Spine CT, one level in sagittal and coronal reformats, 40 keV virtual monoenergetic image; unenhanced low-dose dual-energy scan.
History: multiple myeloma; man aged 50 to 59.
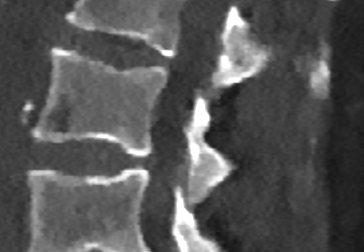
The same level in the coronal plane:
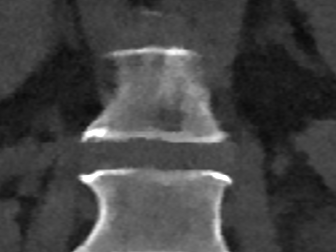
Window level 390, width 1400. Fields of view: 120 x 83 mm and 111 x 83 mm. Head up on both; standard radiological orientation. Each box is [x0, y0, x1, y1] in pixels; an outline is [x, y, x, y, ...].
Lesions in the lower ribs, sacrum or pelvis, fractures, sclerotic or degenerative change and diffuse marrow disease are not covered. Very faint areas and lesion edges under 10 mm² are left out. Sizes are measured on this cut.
The pictures show the lumbar spine.
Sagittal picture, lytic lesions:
11 x 7 mm lytic lesion, at [48, 99, 70, 131].
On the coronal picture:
11 x 9 mm lytic lesion, at [157, 100, 183, 131].
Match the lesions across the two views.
The lesion at [48, 99, 70, 131] (sagittal) is the one at [157, 100, 183, 131] (coronal): 7 mm front to back, 9 mm side to side, 11 mm tall.